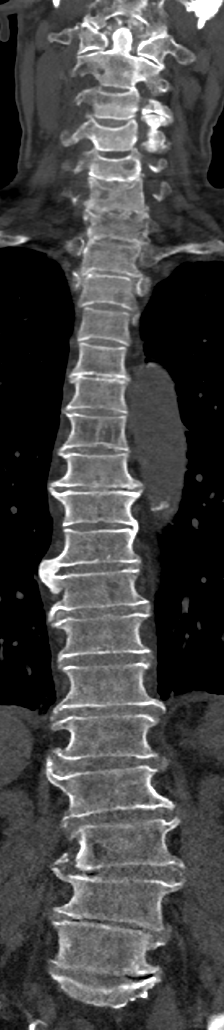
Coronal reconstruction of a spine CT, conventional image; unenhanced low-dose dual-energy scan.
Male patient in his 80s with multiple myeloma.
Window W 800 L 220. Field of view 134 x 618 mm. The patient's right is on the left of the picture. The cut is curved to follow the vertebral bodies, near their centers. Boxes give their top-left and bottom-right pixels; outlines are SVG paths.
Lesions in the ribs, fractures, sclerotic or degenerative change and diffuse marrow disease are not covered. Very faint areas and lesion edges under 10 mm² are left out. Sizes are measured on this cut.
Vertebrae in view: C1 to L5.
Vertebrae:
C1: x1=48 y1=20 x2=194 y2=66
C2: x1=71 y1=20 x2=169 y2=91
C3: x1=75 y1=88 x2=173 y2=121
C4: x1=61 y1=115 x2=168 y2=150
C5: x1=63 y1=147 x2=166 y2=181
C6: x1=72 y1=175 x2=169 y2=213
C7: x1=84 y1=208 x2=155 y2=242
T1: x1=80 y1=239 x2=140 y2=276
T2: x1=79 y1=275 x2=136 y2=309
T3: x1=78 y1=308 x2=130 y2=343
T4: x1=71 y1=343 x2=127 y2=377
T5: x1=67 y1=377 x2=127 y2=412
T6: x1=61 y1=413 x2=127 y2=450
T7: x1=51 y1=453 x2=140 y2=487
T8: x1=51 y1=490 x2=140 y2=527
T9: x1=40 y1=528 x2=138 y2=572
T10: x1=40 y1=569 x2=147 y2=617
T11: x1=52 y1=613 x2=149 y2=659
T12: x1=53 y1=662 x2=164 y2=711
L1: x1=52 y1=715 x2=156 y2=759
L2: x1=47 y1=766 x2=174 y2=818
L3: x1=58 y1=819 x2=182 y2=869
L4: x1=53 y1=868 x2=182 y2=930
L5: x1=52 y1=921 x2=162 y2=974
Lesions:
7 x 5 mm osteolytic lesion, at x1=78 y1=63 x2=89 y2=70. Osteolytic lesion, 5 x 3 mm, at x1=97 y1=68 x2=103 y2=74. 6 x 3 mm osteolytic lesion, at x1=123 y1=163 x2=133 y2=168. Osteolytic lesion, 5 x 3 mm, at x1=117 y1=293 x2=122 y2=300. Osteolytic lesion, 6 x 3 mm, at x1=88 y1=364 x2=97 y2=369. Osteolytic lesion, 10 x 7 mm, at x1=80 y1=420 x2=94 y2=432. Osteolytic lesion, 14 x 10 mm, at x1=103 y1=423 x2=119 y2=442. 11 x 8 mm osteolytic lesion, at x1=107 y1=582 x2=119 y2=599. Osteolytic lesion, 10 x 8 mm, at x1=92 y1=844 x2=106 y2=858. Osteolytic lesion, 7 x 4 mm, at x1=154 y1=831 x2=160 y2=840.
Total: ten osteolytic lesions. Largest: 14 x 10 mm.